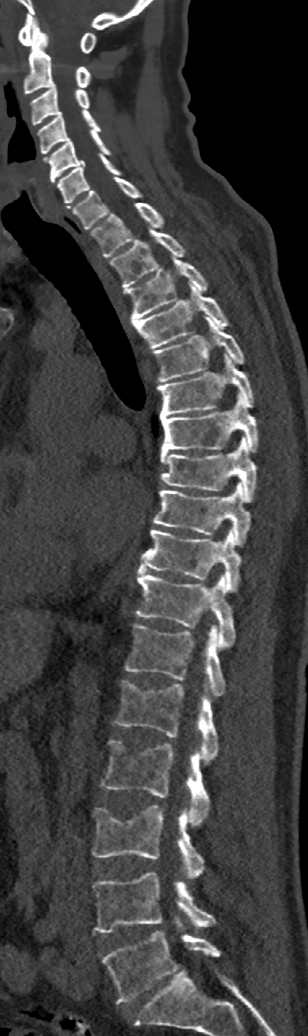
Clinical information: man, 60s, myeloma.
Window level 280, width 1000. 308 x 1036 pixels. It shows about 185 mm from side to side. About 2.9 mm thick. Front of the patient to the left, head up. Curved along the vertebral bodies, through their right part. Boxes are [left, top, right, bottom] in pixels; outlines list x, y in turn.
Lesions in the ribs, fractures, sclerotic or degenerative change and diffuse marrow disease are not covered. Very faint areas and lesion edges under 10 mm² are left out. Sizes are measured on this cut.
Sagittal CT reformat of the spine, conventional image; non-contrast, dual-layer spectral CT.
Levels shown: C1 to L5.
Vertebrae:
C1: [18, 16, 96, 52]
C2: [23, 23, 89, 92]
C3: [30, 87, 89, 124]
C4: [38, 111, 99, 153]
C5: [45, 130, 110, 182]
C6: [57, 154, 120, 202]
C7: [72, 177, 139, 229]
T1: [92, 203, 162, 257]
T2: [110, 229, 184, 287]
T3: [124, 258, 206, 320]
T4: [133, 285, 227, 347]
T5: [154, 317, 244, 380]
T6: [157, 355, 253, 415]
T7: [160, 393, 257, 456]
T8: [162, 437, 256, 501]
T9: [154, 483, 250, 545]
T10: [138, 530, 240, 591]
T11: [136, 576, 235, 648]
T12: [124, 624, 224, 696]
L1: [115, 680, 218, 762]
L2: [102, 741, 210, 826]
L3: [92, 806, 203, 877]
L4: [92, 873, 214, 932]
L5: [102, 931, 219, 1003]
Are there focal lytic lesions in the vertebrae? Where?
10 mm focal osteolytic lesion, at [104, 238, 112, 253].
14 mm focal osteolytic lesion, at [129, 260, 146, 280].
4 mm focal osteolytic lesion, at [139, 248, 145, 253].
10 mm focal osteolytic lesion, at [144, 294, 156, 307].
5 mm focal osteolytic lesion, at [167, 294, 174, 300].
6 mm focal osteolytic lesion, at [161, 331, 170, 338].
5 mm focal osteolytic lesion, at [174, 327, 180, 333].
7 mm focal osteolytic lesion, at [185, 324, 196, 331].
10 mm focal osteolytic lesion, at [161, 356, 173, 371].
10 mm focal osteolytic lesion, at [196, 381, 206, 393].
15 mm focal osteolytic lesion, at [202, 423, 218, 446].
12 mm focal osteolytic lesion, at [177, 459, 197, 473].
8 mm focal osteolytic lesion, at [162, 511, 170, 522].
5 mm focal osteolytic lesion, at [200, 508, 206, 514].
19 mm focal osteolytic lesion, at [174, 541, 195, 568].
10 mm focal osteolytic lesion, at [159, 719, 172, 729].
14 mm focal osteolytic lesion, at [115, 885, 137, 896].
8 mm focal osteolytic lesion, in 2 parts (size of the first), [137, 945, 149, 950] and [164, 960, 172, 967].